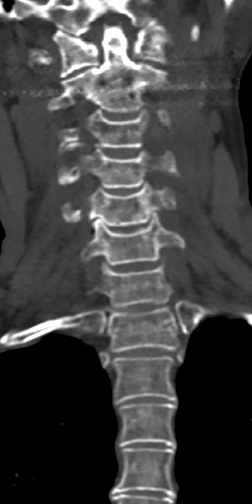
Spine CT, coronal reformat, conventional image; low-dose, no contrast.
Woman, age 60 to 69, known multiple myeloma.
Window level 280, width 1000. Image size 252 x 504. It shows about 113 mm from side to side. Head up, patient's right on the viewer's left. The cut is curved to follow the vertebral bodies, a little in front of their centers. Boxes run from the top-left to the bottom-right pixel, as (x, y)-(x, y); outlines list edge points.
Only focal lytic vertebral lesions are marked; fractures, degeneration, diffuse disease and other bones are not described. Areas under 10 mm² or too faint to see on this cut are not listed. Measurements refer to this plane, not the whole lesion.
Levels shown: C1 to T5.
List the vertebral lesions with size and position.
Osteolytic lesion, 5 x 4 mm, at (124, 74)-(133, 84).
Osteolytic lesion, 8 x 4 mm, at (96, 122)-(113, 132).
Osteolytic lesion, 4 x 3 mm, at (150, 372)-(158, 380).
Osteolytic lesion, 6 x 5 mm, at (158, 476)-(168, 487).